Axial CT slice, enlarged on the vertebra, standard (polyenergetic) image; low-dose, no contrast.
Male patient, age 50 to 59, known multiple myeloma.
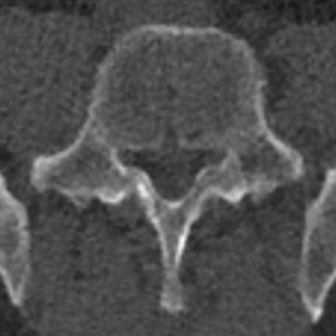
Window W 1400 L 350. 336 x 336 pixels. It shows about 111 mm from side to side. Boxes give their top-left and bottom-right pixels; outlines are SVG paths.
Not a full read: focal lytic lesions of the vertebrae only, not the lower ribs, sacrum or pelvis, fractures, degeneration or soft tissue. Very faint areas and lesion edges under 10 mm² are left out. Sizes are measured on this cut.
Region: lumbar spine.
Lesions:
No lytic lesion is recorded on this cut.